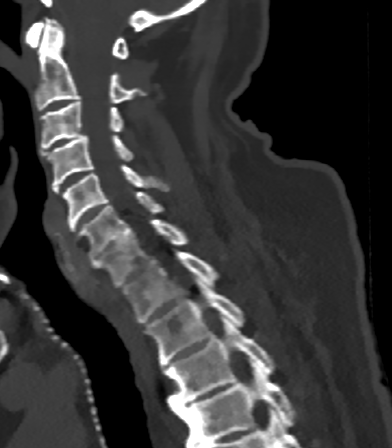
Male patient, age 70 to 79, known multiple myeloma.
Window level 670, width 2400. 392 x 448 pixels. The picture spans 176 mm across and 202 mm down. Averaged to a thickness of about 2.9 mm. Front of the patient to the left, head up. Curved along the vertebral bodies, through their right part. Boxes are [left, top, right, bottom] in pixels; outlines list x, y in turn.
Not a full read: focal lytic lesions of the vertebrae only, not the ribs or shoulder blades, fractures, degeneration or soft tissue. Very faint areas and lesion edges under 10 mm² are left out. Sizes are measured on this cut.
Sagittal CT reformat of the spine, monoenergetic 40 keV image; unenhanced low-dose dual-energy scan.
Levels shown: C1 to T5.
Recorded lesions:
| Label | Size on this cut | Position |
|---|---|---|
| lytic lesion | 6 x 3 mm | seen as 2 separate areas, of which the first was measured, [46, 65, 53, 77] and [61, 80, 66, 90] |
| lytic lesion | 5 x 4 mm | [132, 256, 142, 265] |
| lytic lesion | 8 x 6 mm | [167, 315, 181, 333] |